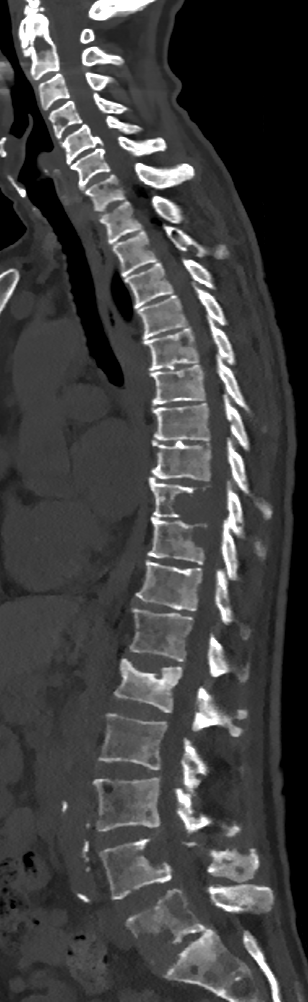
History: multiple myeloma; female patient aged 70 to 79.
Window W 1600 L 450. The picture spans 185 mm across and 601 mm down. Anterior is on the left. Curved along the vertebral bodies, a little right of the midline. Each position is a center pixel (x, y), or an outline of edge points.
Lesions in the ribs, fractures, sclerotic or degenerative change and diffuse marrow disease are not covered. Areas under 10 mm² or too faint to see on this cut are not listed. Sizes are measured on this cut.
Sagittal CT reformat of the spine, monoenergetic 40 keV image; non-contrast, dual-layer spectral CT.
Levels shown: C1 to L5.
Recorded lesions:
Focal osteolytic lesion, 1.4 x 1.0 cm, at center (42, 47).
Focal osteolytic lesion, 0.8 x 0.5 cm, at center (61, 121).
Focal osteolytic lesion, 0.4 x 0.3 cm, at center (128, 264).
Focal osteolytic lesion, 0.5 x 0.3 cm, at center (174, 234).
Focal osteolytic lesion, 0.6 x 0.4 cm, at center (184, 340).
Focal osteolytic lesion, 0.8 x 0.3 cm, at center (166, 464).
Focal osteolytic lesion, 3.3 x 1.4 cm, seen as 2 separate areas, of which the first was measured, outline (197, 487) (201, 487) (203, 491) (209, 487) (216, 487) (223, 490) (223, 493) (220, 500) (194, 506) (192, 511) (188, 514) (176, 513) (172, 507) (175, 496) (181, 493) (186, 493) (191, 496) and center (166, 497).
Focal osteolytic lesion, 1.0 x 0.4 cm, at center (164, 535).
Focal osteolytic lesion, 1.2 x 0.8 cm, at center (198, 536).
Focal osteolytic lesion, 1.3 x 0.5 cm, at center (143, 623).
Focal osteolytic lesion, 1.3 x 0.7 cm, at center (158, 640).
Focal osteolytic lesion, 0.6 x 0.5 cm, at center (152, 760).
Focal osteolytic lesion, 0.8 x 0.6 cm, at center (107, 788).
Focal osteolytic lesion, 1.0 x 0.7 cm, at center (118, 805).
Focal osteolytic lesion, 1.7 x 1.2 cm, outline (149, 842) (154, 843) (155, 849) (163, 860) (163, 866) (160, 868) (153, 868) (144, 856) (138, 854) (139, 851) (144, 850).
Focal osteolytic lesion, 2.2 x 1.2 cm, at center (155, 936).
Focal osteolytic lesion, 1.8 x 1.0 cm, at center (178, 907).